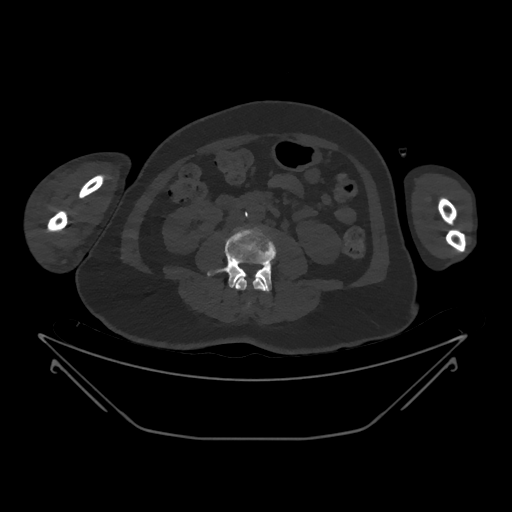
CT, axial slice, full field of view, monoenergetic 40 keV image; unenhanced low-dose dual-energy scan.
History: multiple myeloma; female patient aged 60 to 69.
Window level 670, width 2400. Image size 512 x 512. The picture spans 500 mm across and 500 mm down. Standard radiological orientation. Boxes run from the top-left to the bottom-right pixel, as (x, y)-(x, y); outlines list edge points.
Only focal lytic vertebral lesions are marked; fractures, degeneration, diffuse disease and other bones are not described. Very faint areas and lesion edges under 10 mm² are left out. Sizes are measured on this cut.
Region: lumbar spine.
Levels in the slice: L3 and L4.
Recorded lesions:
No lytic lesion is recorded on this cut.